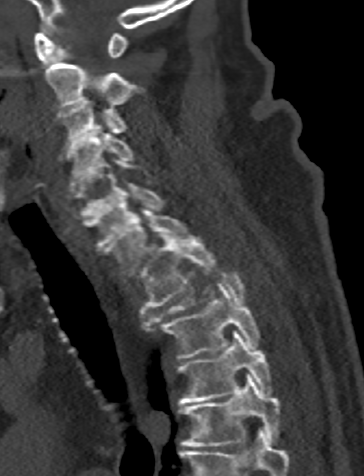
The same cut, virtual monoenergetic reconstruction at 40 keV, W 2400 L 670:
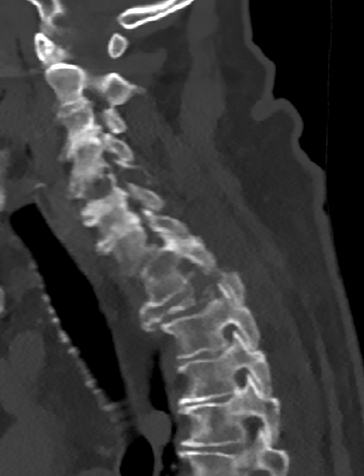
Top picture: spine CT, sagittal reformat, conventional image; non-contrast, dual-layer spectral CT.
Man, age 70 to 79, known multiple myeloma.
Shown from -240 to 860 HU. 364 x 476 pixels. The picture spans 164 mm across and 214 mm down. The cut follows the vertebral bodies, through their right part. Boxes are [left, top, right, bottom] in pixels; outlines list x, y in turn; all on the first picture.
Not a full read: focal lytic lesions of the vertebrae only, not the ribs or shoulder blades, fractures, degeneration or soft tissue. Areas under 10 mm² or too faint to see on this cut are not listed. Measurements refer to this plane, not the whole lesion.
Vertebrae in view: C1 to T6.
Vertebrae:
C1: [35, 32, 127, 64]; C2: [46, 62, 138, 106]; C3: [57, 99, 125, 141]; C4: [67, 129, 132, 188]; C5: [72, 160, 133, 216]; C6: [85, 183, 162, 247]; C7: [103, 210, 190, 273]; T1: [141, 234, 214, 310]; T2: [141, 273, 244, 329]; T3: [163, 284, 260, 357]; T4: [178, 332, 272, 404]; T5: [182, 375, 279, 446]; T6: [182, 430, 288, 475]
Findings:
Lytic lesion, 1.2 x 0.9 cm, at [87, 178, 110, 198]. Lytic lesion, 1.0 x 0.6 cm, at [211, 411, 224, 429].
Total: two lytic lesions. The largest measures 1.2 x 0.9 cm.